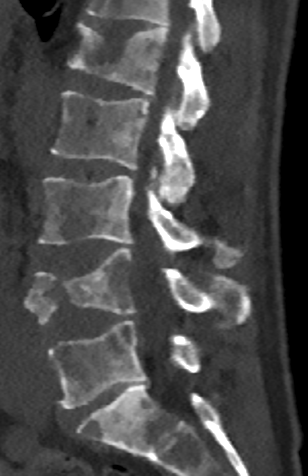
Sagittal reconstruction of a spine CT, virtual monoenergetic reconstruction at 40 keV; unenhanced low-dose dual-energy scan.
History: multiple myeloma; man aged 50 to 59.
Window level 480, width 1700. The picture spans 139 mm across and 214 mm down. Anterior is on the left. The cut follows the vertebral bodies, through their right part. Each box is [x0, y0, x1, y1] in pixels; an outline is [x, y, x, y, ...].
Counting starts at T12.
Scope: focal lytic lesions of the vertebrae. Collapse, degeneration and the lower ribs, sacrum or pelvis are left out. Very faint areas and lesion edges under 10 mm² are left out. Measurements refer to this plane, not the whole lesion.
Levels shown: T12 to L5.
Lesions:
Focal lytic lesion, partly visible, at [113, 0, 120, 7].
Focal lytic lesion, 2.0 x 1.0 cm, at [86, 41, 124, 65].
Focal lytic lesion, 1.0 x 0.6 cm, at [80, 116, 97, 132].
Focal lytic lesion, 2.2 x 1.6 cm, outline [62, 203, 70, 203, 71, 210, 76, 213, 80, 210, 80, 207, 82, 207, 89, 215, 102, 217, 106, 221, 98, 223, 90, 234, 80, 234, 76, 235, 73, 239, 66, 239, 61, 234, 59, 228, 59, 225, 63, 223, 67, 217, 59, 208].
Focal lytic lesion, 1.3 x 1.0 cm, at [43, 280, 70, 304].
Focal lytic lesion, 2.0 x 1.2 cm, at [104, 255, 130, 298].
Focal lytic lesion, 1.2 x 0.7 cm, at [57, 346, 72, 371].
Focal lytic lesion, 1.0 x 0.5 cm, seen as 2 separate areas, of which the first was measured, [107, 336, 120, 355] and [123, 326, 130, 341].